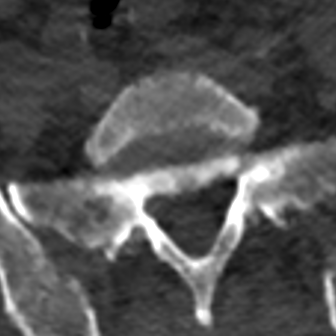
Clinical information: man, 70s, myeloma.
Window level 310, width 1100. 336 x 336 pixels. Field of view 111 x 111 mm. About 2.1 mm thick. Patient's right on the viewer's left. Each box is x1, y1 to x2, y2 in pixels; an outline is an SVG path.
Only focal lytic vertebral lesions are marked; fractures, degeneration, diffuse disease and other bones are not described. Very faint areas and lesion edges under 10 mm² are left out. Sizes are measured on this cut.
Axial CT of the spine, zoomed in, conventional reconstruction; non-contrast, dual-layer spectral CT.
Lumbar spine.
The slice passes through L5.
L5 lies at x1=86 y1=70 x2=257 y2=164.
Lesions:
No focal lytic lesion is marked on this image.